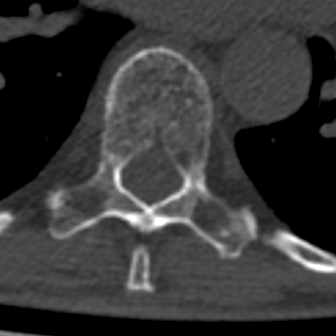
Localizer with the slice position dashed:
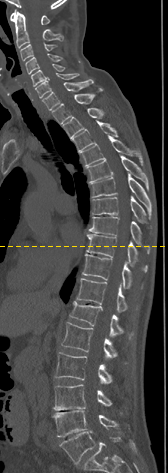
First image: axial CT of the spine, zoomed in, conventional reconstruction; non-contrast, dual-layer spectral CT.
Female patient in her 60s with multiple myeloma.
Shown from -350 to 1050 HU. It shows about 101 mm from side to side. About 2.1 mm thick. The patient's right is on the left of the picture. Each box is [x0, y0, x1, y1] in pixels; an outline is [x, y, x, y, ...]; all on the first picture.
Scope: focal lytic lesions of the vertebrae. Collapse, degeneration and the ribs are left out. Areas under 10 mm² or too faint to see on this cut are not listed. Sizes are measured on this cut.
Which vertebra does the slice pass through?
Levels in the slice: T8 and T9.
T9 lies at [50, 46, 245, 258].
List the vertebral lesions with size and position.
- 0.7 x 0.3 cm focal lytic lesion, at [169, 66, 184, 84].
- 0.7 x 0.4 cm focal lytic lesion, at [174, 90, 197, 105].